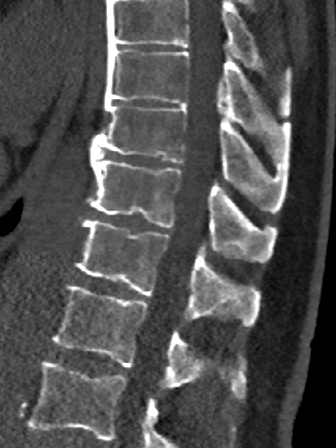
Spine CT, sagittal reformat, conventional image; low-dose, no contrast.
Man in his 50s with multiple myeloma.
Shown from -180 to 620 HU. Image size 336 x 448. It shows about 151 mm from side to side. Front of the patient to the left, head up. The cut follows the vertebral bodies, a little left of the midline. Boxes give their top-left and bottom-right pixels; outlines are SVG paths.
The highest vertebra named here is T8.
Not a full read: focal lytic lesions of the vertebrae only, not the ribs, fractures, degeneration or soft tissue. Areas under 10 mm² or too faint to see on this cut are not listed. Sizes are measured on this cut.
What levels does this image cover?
Levels shown: T8 to L2.
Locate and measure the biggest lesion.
1.9 x 1.4 cm focal lytic lesion, outline M135 1L139 2L140 5L151 14V18L142 22L141 32L132 33L124 37L123 30L119 27L115 33V11L123 18V20L119 19L118 23L121 24L124 22L128 25L132 16L129 11H125V8L127 4Z.
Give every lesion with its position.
1.9 x 1.4 cm focal lytic lesion, outline M135 1L139 2L140 5L151 14V18L142 22L141 32L132 33L124 37L123 30L119 27L115 33V11L123 18V20L119 19L118 23L121 24L124 22L128 25L132 16L129 11H125V8L127 4Z.
0.9 x 0.6 cm focal lytic lesion, in 2 parts (size of the first), x1=121 y1=76 x2=135 y2=96 and x1=125 y1=59 x2=135 y2=66.
1.0 x 0.7 cm focal lytic lesion, at x1=39 y1=400 x2=55 y2=422.